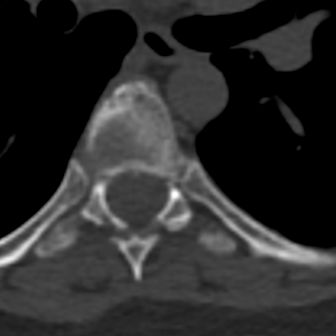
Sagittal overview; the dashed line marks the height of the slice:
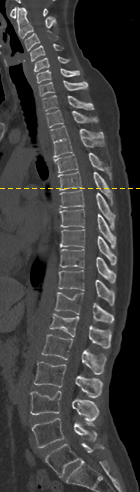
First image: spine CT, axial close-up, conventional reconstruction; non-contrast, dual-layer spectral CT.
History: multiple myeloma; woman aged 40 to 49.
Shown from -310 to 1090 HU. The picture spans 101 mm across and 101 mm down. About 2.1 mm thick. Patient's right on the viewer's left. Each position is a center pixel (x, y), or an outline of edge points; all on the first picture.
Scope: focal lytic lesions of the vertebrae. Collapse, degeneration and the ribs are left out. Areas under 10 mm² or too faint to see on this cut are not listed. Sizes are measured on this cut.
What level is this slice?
The slice cuts parts of T6 and T7.
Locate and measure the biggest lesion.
No lytic lesion is recorded on this cut.